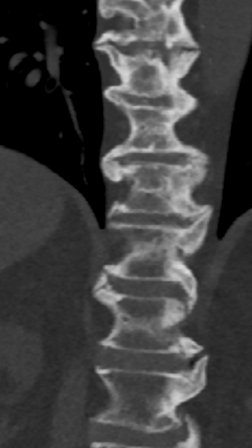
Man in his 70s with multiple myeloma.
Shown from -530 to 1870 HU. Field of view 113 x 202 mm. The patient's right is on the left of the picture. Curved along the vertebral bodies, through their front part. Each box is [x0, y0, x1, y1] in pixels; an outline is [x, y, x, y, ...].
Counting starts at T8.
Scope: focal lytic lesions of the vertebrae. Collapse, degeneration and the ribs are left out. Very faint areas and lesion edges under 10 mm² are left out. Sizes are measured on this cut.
Coronal reconstruction of a spine CT, conventional reconstruction; non-contrast, dual-layer spectral CT.
The image shows T8 to L3.
Levels:
T8: [97, 0, 195, 47]; T9: [97, 45, 197, 102]; T10: [103, 98, 206, 160]; T11: [101, 159, 211, 217]; T12: [99, 215, 209, 301]; L1: [92, 282, 202, 357]; L2: [91, 358, 206, 432]; L3: [90, 440, 195, 447]
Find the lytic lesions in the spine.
| Finding | Size | Location |
|---|---|---|
| osteolytic lesion | 18 x 10 mm | [125, 377, 163, 399] |